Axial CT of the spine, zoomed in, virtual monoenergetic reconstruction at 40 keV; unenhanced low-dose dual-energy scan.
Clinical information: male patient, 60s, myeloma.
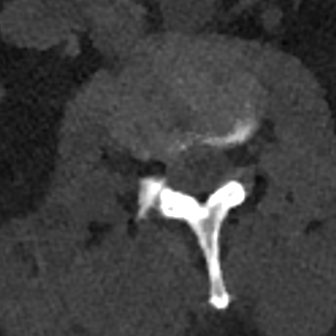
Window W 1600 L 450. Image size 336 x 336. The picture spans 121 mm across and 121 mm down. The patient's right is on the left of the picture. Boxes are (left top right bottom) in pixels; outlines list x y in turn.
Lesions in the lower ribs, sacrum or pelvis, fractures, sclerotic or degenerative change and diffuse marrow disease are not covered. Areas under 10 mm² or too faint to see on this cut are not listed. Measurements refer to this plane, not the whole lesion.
Region: lumbar spine.
Vertebra: (158 127 249 307).
Recorded lesions:
No lytic lesion is recorded on this cut.